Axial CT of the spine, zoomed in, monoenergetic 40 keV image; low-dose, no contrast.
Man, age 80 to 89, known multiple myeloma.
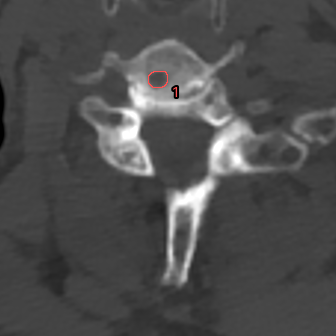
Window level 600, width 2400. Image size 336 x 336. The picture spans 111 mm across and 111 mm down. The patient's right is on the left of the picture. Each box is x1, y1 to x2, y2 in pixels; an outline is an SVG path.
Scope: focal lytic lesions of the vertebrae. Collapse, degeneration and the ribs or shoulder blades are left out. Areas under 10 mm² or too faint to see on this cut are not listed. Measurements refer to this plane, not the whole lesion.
The slice lies in the cervical and thoracic spine.
Levels in the slice: C6, C7 and T1.
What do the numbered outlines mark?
1. Focal lytic lesion, 6 by 5 mm, at x1=149 y1=72 x2=166 y2=86.